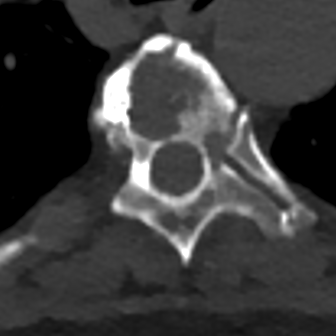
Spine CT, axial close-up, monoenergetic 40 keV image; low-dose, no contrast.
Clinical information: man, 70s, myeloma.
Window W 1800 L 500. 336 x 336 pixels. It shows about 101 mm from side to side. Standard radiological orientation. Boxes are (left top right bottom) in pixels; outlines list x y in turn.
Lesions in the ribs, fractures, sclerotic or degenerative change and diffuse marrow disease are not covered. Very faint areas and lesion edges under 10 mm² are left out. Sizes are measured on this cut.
The slice lies in the thoracic spine.
Levels in the slice: T4 and T5.
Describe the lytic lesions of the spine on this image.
25 mm focal lytic lesion, outline (146 56 157 57 170 69 180 69 187 74 187 106 177 118 177 129 154 139 143 136 129 117 130 110 136 106 136 71 140 60). Focal lytic lesion, 9 mm, outline (213 131 219 132 223 140 223 154 216 162 209 157 204 144 205 135).
Summary: two focal lytic lesions. Largest: 25 mm.